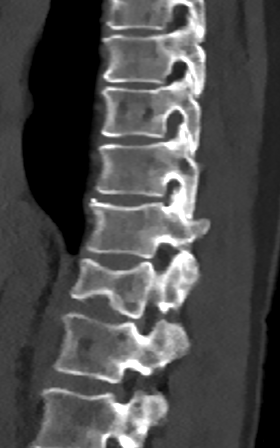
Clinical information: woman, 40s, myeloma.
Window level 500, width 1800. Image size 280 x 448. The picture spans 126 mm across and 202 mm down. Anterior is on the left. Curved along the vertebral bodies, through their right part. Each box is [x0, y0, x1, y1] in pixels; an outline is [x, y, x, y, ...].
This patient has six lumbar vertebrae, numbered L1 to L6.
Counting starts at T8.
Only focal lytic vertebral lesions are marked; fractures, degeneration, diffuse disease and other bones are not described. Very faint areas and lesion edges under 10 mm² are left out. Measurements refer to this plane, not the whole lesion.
Sagittal reconstruction of a spine CT, 40 keV virtual monoenergetic image; unenhanced low-dose dual-energy scan.
The image shows T8 to L3.
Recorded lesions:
Osteolytic lesion, 5 mm, at [115, 10, 121, 21]. 6 mm osteolytic lesion, at [126, 61, 138, 68]. 8 mm osteolytic lesion, at [117, 100, 128, 116]. 8 mm osteolytic lesion, at [143, 105, 153, 121]. 6 mm osteolytic lesion, at [124, 303, 135, 311]. Osteolytic lesion, 13 mm, at [77, 335, 92, 362].
In all, six osteolytic lesions on this image. The largest measures 13 mm.